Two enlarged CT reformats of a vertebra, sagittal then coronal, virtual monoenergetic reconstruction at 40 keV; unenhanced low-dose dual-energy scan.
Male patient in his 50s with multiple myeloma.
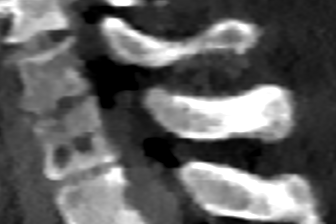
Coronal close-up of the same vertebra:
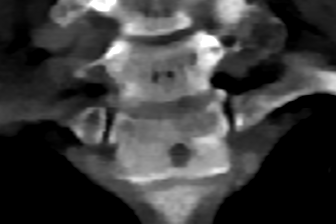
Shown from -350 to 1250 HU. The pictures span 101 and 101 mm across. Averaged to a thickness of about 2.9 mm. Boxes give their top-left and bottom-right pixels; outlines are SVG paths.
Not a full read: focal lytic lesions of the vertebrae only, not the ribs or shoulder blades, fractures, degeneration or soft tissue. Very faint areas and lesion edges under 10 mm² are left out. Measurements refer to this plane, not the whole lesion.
Cervical and thoracic spine.
The pictures are centered on T1. Neighbors in view: C6, C7 and T2.
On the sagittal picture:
Focal lytic lesion, 0.7 x 0.5 cm, in 2 parts (size of the first), x1=70 y1=132 x2=91 y2=152 and x1=53 y1=146 x2=68 y2=167.
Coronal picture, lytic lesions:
Focal lytic lesion, 0.8 x 0.6 cm, at x1=168 y1=143 x2=190 y2=166.